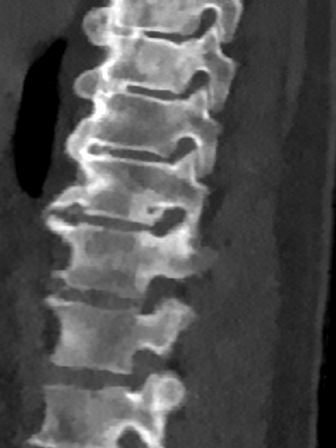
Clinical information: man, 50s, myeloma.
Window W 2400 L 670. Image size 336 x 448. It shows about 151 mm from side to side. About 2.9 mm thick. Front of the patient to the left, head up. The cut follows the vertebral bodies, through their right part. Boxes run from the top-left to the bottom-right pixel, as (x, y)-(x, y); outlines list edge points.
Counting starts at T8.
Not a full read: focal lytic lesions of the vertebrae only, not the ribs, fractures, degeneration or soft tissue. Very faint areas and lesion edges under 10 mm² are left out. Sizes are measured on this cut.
Sagittal reconstruction of a spine CT, 40 keV virtual monoenergetic image; unenhanced low-dose dual-energy scan.
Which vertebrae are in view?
Vertebrae in view: T8 to L2.
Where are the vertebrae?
T8: (103, 0)-(243, 41)
T9: (75, 9)-(234, 109)
T10: (68, 81)-(219, 173)
T11: (49, 150)-(208, 242)
T12: (49, 217)-(217, 298)
L1: (47, 297)-(193, 404)
L2: (29, 373)-(180, 447)
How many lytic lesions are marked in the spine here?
One osteolytic lesion.
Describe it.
- 15 x 8 mm osteolytic lesion, outline (61, 411) (74, 417) (69, 424) (74, 436) (73, 441) (69, 439) (64, 440) (60, 437) (59, 419) (57, 416).